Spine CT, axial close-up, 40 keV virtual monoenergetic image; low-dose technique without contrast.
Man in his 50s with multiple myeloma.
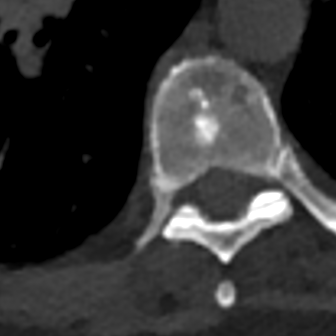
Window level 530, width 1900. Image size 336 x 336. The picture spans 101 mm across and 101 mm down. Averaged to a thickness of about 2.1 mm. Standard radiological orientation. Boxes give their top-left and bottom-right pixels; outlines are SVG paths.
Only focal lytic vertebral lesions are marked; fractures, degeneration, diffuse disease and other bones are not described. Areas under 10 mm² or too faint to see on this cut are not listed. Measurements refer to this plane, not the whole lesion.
Thoracic spine.
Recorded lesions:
10 mm osteolytic lesion, at x1=192 y1=70 x2=224 y2=94.
6 mm osteolytic lesion, at x1=231 y1=85 x2=246 y2=104.